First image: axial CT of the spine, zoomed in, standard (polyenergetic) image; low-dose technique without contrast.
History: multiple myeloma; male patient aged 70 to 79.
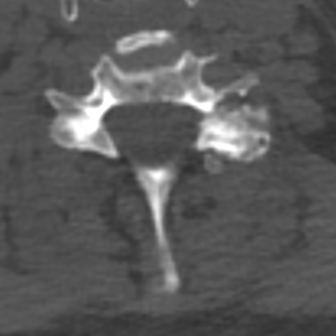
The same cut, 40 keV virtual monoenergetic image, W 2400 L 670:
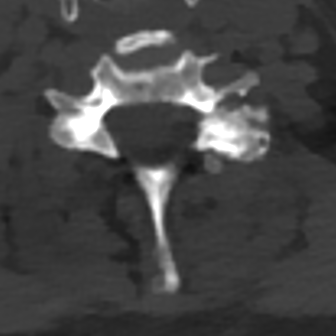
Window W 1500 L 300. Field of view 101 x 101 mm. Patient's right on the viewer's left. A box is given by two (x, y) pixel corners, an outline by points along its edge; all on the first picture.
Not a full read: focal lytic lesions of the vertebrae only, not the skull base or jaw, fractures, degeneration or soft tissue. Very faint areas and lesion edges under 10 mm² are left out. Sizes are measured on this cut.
Region: cervical spine.
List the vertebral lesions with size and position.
No lytic lesion is recorded on this cut.